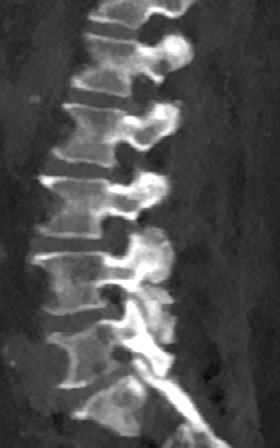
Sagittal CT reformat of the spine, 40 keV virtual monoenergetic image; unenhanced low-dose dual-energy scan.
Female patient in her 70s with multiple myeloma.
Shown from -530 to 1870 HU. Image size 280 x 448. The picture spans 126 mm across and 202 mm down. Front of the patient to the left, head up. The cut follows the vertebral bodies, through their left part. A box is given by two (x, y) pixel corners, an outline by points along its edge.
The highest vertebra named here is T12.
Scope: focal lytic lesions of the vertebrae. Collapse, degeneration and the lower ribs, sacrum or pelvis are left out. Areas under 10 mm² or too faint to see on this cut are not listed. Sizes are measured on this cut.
Levels shown: T12 to L5.
Recorded lesions:
Osteolytic lesion, 6 mm, at (92, 363)-(102, 375).
Osteolytic lesion, 8 mm, at (97, 328)-(106, 343).